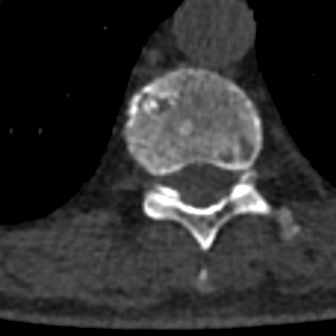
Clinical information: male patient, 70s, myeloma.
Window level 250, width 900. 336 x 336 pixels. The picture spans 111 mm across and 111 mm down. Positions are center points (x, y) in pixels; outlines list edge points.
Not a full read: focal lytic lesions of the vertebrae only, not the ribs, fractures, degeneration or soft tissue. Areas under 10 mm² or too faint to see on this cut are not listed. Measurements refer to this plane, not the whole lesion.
Axial CT of the spine, zoomed in, standard (polyenergetic) image; non-contrast, dual-layer spectral CT.
The slice lies in the thoracic spine.
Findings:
- 5 x 3 mm focal lytic lesion, at center (164, 105).
- 7 x 4 mm focal lytic lesion, at center (246, 149).